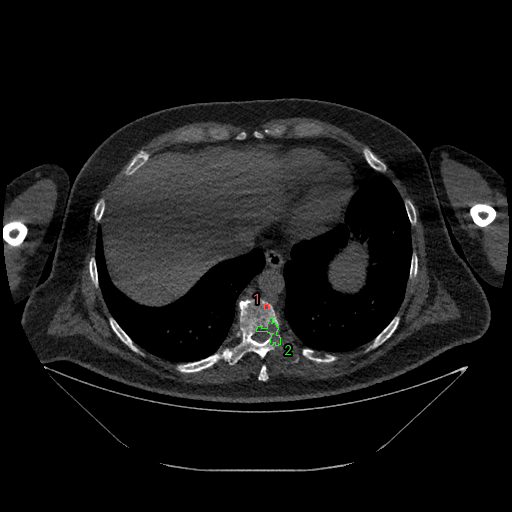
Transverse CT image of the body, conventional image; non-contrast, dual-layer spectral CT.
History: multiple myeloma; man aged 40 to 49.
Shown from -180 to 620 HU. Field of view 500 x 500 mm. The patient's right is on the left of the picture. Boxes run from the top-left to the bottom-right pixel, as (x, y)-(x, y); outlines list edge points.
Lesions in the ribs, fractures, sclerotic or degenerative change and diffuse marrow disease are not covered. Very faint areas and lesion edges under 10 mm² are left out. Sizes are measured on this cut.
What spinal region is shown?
Region: thoracic spine.
The slice cuts parts of T9 and T10.
T10 lies at (228, 298)-(297, 364).
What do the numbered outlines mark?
1. Focal osteolytic lesion, 4 by 3 mm, at (265, 305)-(267, 308).
2. Focal osteolytic lesion, 26 by 18 mm, at (257, 319)-(279, 344).